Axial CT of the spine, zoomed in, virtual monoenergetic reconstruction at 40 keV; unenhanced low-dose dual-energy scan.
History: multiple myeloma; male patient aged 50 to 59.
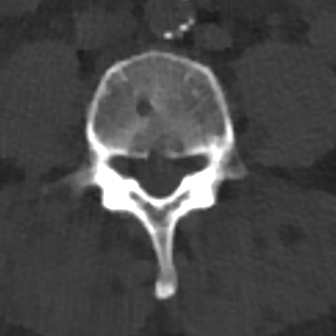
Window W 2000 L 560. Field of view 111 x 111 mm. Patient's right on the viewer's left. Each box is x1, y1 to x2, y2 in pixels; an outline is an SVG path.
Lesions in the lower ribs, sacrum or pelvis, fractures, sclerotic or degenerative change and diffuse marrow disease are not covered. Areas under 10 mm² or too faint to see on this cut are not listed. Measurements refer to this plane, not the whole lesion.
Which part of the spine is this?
Region: lumbar spine.
Vertebra: x1=67 y1=53 x2=243 y2=298.
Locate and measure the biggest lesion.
- Lytic lesion, 0.7 x 0.5 cm, at x1=136 y1=100 x2=155 y2=115.